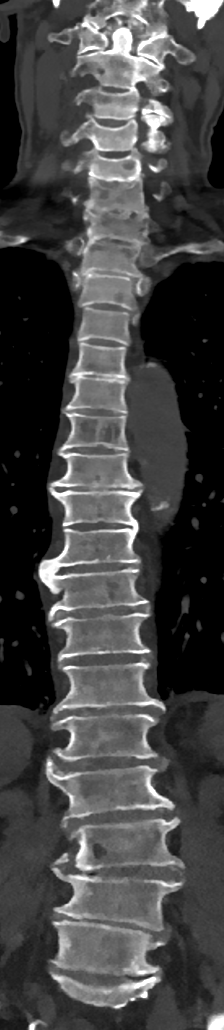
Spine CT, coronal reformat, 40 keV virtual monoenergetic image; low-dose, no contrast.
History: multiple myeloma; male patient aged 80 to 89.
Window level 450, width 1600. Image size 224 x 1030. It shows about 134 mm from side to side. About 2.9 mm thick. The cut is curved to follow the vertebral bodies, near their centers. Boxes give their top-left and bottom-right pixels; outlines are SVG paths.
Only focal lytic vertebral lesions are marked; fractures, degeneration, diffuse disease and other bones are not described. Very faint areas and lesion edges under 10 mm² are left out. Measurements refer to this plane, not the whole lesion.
Vertebrae in view: C1 to L5.
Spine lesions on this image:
7 x 5 mm focal lytic lesion, at x1=78 y1=63 x2=89 y2=70. Focal lytic lesion, 5 x 3 mm, at x1=97 y1=68 x2=103 y2=74. Focal lytic lesion, 6 x 3 mm, at x1=123 y1=163 x2=133 y2=168. Focal lytic lesion, 5 x 3 mm, at x1=117 y1=293 x2=122 y2=300. 6 x 3 mm focal lytic lesion, at x1=88 y1=364 x2=97 y2=369. Focal lytic lesion, 10 x 7 mm, at x1=80 y1=420 x2=94 y2=432. 14 x 10 mm focal lytic lesion, at x1=103 y1=423 x2=119 y2=442. 11 x 8 mm focal lytic lesion, at x1=107 y1=582 x2=119 y2=599. Focal lytic lesion, 10 x 8 mm, at x1=92 y1=844 x2=106 y2=858. Focal lytic lesion, 7 x 4 mm, at x1=154 y1=831 x2=160 y2=840.
In all, ten focal lytic lesions on this image. The largest measures 14 x 10 mm.